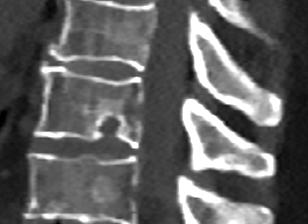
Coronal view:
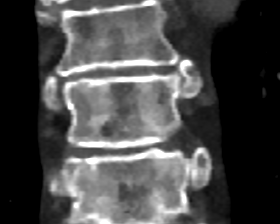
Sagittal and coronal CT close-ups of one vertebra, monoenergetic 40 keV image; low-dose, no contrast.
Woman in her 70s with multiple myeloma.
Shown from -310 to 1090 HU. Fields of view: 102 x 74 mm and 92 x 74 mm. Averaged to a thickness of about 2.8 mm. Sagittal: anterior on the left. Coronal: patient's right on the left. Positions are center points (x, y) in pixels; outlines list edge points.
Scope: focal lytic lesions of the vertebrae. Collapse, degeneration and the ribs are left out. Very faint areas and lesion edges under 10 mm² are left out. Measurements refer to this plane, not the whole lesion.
Thoracic spine.
Centered on T10. Also in view: T8, T9 and T11.
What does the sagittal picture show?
Focal osteolytic lesion, 8 by 5 mm, at center (76, 42). 6 by 3 mm focal osteolytic lesion, at center (56, 85). Focal osteolytic lesion, 13 by 6 mm, outline (127, 100) (134, 108) (139, 105) (143, 106) (143, 118) (134, 123) (134, 139) (130, 137) (132, 127) (127, 123) (124, 113) (124, 104).
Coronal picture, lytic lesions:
Focal osteolytic lesion, 8 by 6 mm, at center (83, 28). 15 by 8 mm focal osteolytic lesion, seen as 2 separate areas, of which the first was measured, outline (131, 104) (134, 105) (135, 111) (126, 116) (126, 124) (123, 127) (126, 136) (122, 137) (120, 119) (113, 133) (107, 136) (102, 135) (103, 125) (117, 117) (116, 111) (121, 108) (128, 109) and center (123, 92).